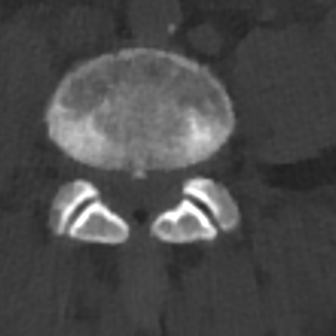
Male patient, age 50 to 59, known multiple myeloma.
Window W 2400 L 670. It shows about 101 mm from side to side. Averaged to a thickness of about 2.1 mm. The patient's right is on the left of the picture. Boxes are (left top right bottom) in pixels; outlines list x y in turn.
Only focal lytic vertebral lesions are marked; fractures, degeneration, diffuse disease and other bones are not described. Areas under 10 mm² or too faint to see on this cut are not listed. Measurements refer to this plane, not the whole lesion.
Spine CT, axial close-up, virtual monoenergetic reconstruction at 40 keV; low-dose, no contrast.
The slice lies in the lumbar spine.
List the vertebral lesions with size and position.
No focal lytic lesion is marked on this image.